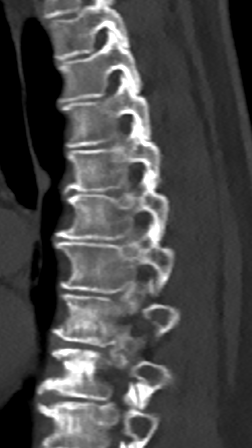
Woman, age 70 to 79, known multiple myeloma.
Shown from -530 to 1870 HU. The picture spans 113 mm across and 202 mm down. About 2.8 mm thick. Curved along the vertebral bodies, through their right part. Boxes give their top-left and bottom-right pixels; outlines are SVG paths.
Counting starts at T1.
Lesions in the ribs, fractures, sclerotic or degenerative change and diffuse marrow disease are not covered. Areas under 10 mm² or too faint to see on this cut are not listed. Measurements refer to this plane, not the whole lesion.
Spine CT, sagittal reformat, 40 keV virtual monoenergetic image; low-dose, no contrast.
The image shows T1 to T10.
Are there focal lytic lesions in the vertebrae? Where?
[{"label": "focal osteolytic lesion", "size": "5 by 3 mm", "location": "x1=66 y1=38 x2=73 y2=48"},
{"label": "focal osteolytic lesion", "size": "8 by 3 mm", "location": "x1=81 y1=226 x2=97 y2=233"}]